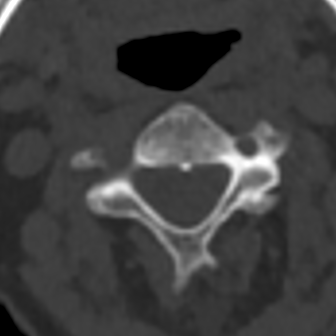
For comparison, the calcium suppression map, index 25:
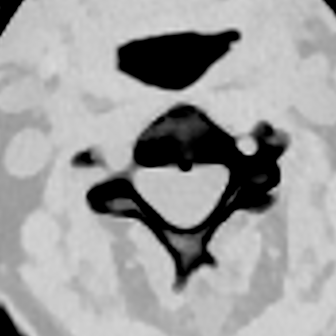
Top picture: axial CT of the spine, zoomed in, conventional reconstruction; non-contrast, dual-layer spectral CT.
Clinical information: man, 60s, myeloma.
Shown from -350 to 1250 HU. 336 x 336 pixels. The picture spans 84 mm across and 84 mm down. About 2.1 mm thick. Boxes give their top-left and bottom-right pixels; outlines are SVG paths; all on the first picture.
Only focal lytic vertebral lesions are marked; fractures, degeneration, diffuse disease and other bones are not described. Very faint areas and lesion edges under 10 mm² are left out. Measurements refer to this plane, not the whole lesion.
Cervical spine.
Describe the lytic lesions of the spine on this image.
No lytic lesion was outlined on this cut.